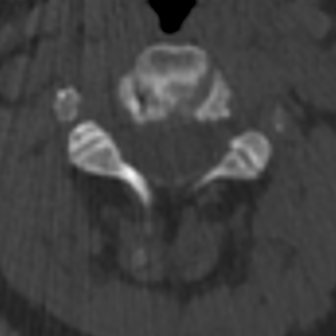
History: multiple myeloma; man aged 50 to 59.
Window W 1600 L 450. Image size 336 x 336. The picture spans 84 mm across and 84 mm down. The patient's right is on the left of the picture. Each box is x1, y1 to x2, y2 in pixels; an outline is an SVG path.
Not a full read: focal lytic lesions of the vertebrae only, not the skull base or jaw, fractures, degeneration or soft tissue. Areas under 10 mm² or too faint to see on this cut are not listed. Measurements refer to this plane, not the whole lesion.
Spine CT, axial close-up, conventional image; non-contrast, dual-layer spectral CT.
Levels in the slice: C2 and C3.
Lesions:
No focal lytic lesion is marked on this image.